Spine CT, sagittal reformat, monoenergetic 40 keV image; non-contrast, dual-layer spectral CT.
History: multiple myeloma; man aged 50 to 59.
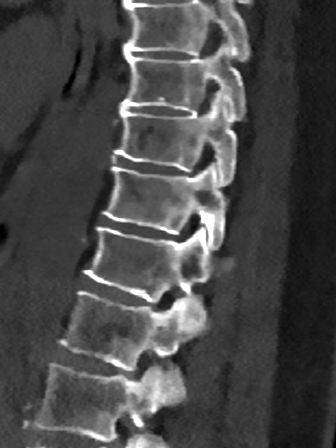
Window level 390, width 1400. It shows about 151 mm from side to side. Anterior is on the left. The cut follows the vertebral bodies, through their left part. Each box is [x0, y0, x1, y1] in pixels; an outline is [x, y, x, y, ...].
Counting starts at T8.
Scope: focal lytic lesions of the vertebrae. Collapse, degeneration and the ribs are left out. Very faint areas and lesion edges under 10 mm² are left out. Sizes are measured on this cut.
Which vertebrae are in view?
The image shows T8 to L3.
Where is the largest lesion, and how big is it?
Lytic lesion, 2.3 x 1.3 cm, outline [106, 323, 111, 325, 115, 323, 121, 326, 129, 326, 132, 324, 133, 327, 126, 336, 118, 334, 119, 330, 114, 328, 111, 331, 109, 341, 104, 342, 102, 348, 98, 351, 91, 349, 85, 340, 85, 327, 89, 324, 92, 325, 90, 329, 90, 339, 98, 343, 104, 336, 99, 331, 99, 328].
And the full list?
Lytic lesion, 0.8 x 0.2 cm, at [150, 22, 167, 27].
Lytic lesion, 1.2 x 0.5 cm, at [136, 126, 153, 149].
Lytic lesion, 1.2 x 0.4 cm, at [126, 178, 141, 201].
Lytic lesion, 0.4 x 0.3 cm, at [171, 195, 179, 202].
Lytic lesion, 1.0 x 0.7 cm, at [182, 259, 198, 277].
Lytic lesion, 2.3 x 1.3 cm, outline [106, 323, 111, 325, 115, 323, 121, 326, 129, 326, 132, 324, 133, 327, 126, 336, 118, 334, 119, 330, 114, 328, 111, 331, 109, 341, 104, 342, 102, 348, 98, 351, 91, 349, 85, 340, 85, 327, 89, 324, 92, 325, 90, 329, 90, 339, 98, 343, 104, 336, 99, 331, 99, 328].